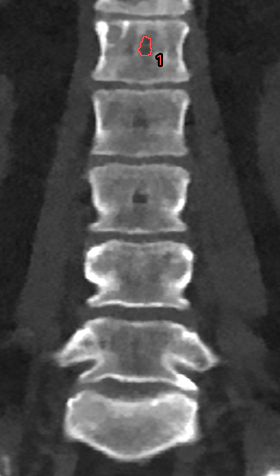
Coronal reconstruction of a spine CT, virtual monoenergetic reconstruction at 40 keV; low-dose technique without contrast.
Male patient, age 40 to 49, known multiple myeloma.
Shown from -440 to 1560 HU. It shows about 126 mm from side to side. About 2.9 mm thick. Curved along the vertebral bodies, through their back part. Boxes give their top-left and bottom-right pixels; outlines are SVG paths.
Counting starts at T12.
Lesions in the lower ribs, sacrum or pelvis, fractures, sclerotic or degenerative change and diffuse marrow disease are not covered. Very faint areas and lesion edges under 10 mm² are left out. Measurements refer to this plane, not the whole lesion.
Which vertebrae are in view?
The image shows T12 to L5.
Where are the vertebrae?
T12: x1=96 y1=0 x2=190 y2=14; L1: x1=92 y1=20 x2=188 y2=82; L2: x1=91 y1=89 x2=190 y2=155; L3: x1=89 y1=164 x2=188 y2=232; L4: x1=85 y1=240 x2=192 y2=307; L5: x1=56 y1=319 x2=218 y2=389
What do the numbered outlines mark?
1. 8 mm lytic lesion, at x1=139 y1=37 x2=150 y2=54.